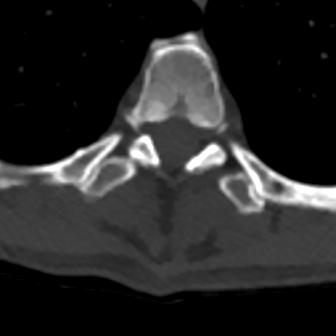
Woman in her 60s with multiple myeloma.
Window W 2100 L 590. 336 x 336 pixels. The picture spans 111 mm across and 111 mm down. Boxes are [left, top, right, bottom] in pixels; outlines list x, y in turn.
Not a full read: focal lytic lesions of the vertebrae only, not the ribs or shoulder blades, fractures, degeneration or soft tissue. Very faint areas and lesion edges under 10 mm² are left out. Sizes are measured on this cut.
Axial CT of the spine, zoomed in, monoenergetic 40 keV image; non-contrast, dual-layer spectral CT.
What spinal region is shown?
Region: thoracic spine.
Levels in the slice: T3 and T4.
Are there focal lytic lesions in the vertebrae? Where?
No lytic lesion is recorded on this cut.